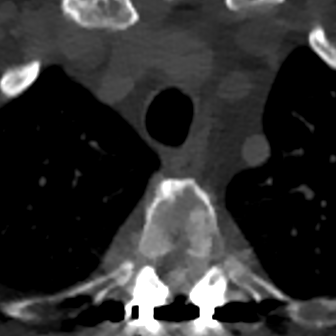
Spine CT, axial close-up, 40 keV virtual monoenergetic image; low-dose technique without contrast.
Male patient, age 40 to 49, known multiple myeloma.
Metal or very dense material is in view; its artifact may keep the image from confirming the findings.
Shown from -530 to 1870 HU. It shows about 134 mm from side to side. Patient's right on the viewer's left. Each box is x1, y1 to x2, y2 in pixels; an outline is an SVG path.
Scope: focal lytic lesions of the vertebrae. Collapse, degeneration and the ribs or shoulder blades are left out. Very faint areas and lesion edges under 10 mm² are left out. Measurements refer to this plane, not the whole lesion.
Thoracic spine.
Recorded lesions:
No focal lytic lesion is marked on this image.